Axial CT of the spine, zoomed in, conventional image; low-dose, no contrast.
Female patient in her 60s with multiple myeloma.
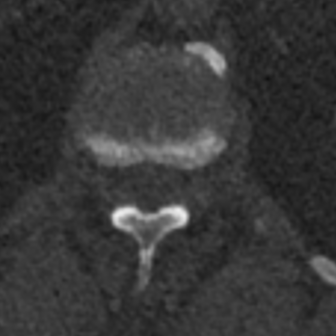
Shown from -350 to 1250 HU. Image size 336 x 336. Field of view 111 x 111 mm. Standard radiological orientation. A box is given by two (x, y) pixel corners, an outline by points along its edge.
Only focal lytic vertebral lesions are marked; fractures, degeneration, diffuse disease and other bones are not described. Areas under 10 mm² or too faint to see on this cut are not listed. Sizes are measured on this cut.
The slice lies in the lumbar spine.
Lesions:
No lytic lesion was outlined on this cut.